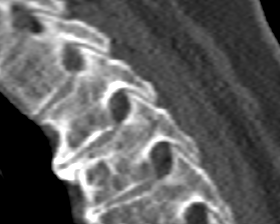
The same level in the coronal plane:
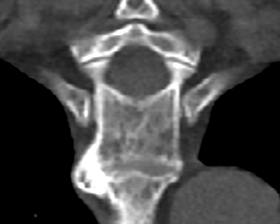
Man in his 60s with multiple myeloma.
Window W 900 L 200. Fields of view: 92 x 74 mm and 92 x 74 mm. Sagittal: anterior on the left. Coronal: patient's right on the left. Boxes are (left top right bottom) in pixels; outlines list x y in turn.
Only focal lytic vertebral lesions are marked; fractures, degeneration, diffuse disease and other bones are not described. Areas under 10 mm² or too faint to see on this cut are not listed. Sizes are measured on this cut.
Sagittal and coronal CT close-ups of one vertebra, monoenergetic 80 keV image; low-dose, no contrast.
Thoracic spine.
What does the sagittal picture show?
Lytic lesion, 5 x 3 mm, at (27 87 41 97). 13 x 4 mm lytic lesion, outline (89 115 94 116 94 123 88 134 76 146 70 145 69 138 72 139 74 131 85 125). Lytic lesion, 13 x 7 mm, outline (100 163 103 163 109 172 106 176 106 194 101 201 97 201 95 198 104 187 99 184 101 179 99 175 96 174 91 179 89 173 93 172). 4 x 4 mm lytic lesion, at (116 160 127 171). Lytic lesion, partly shown, at (104 212 112 223).
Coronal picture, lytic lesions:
10 x 5 mm lytic lesion, at (99 138 124 158). 10 x 4 mm lytic lesion, at (156 130 172 154). 7 x 4 mm lytic lesion, at (141 182 157 199).
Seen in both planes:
The lesion at (68 115 94 146) (sagittal) is the one at (99 138 124 158) (coronal).